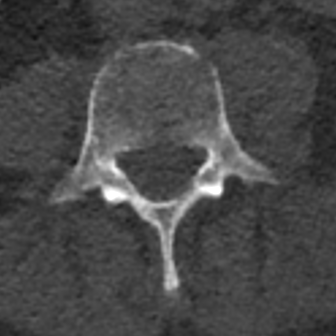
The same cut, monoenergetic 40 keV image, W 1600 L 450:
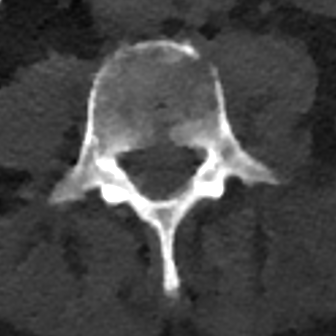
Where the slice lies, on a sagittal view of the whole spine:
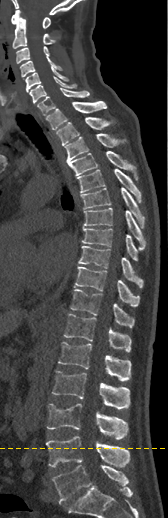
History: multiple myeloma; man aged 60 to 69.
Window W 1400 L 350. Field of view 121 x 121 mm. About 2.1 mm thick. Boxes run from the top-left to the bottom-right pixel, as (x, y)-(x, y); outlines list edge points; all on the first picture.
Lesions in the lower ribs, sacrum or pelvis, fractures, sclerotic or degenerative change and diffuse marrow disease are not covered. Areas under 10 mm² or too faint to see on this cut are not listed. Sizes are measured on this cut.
Top picture: axial CT slice, enlarged on the vertebra, conventional image; low-dose, no contrast.
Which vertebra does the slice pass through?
Level: L4.
Vertebra: (50, 40)-(277, 292).
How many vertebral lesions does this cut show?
Three focal lytic lesions.
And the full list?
Focal lytic lesion, 6 mm, at (115, 101)-(130, 115).
Focal lytic lesion, 12 mm, outline (159, 114) (162, 114) (161, 120) (163, 122) (168, 119) (178, 120) (168, 129) (168, 138) (173, 142) (173, 145) (156, 144) (153, 120).
Focal lytic lesion, 17 mm, outline (184, 57) (207, 62) (209, 74) (212, 78) (210, 83) (200, 83) (196, 87) (195, 96) (192, 99) (184, 99) (169, 87) (169, 80) (175, 70) (175, 63).